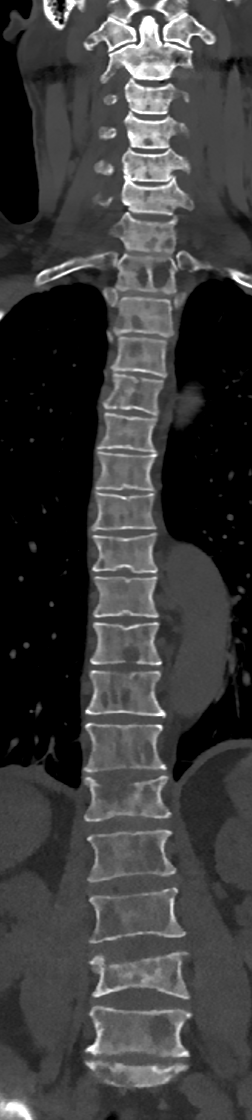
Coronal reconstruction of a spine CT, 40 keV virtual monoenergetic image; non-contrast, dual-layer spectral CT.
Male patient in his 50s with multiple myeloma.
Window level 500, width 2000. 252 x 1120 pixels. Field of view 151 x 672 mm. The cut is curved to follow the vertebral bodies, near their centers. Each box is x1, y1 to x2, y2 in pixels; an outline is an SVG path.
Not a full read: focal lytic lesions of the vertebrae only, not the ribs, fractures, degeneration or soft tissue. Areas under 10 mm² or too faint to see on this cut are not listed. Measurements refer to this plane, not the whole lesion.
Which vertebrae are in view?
The image shows C1 to L5.
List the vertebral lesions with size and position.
- 7 mm lytic lesion, at x1=171 y1=52 x2=182 y2=62.
- 5 mm lytic lesion, at x1=145 y1=139 x2=152 y2=144.
- 18 mm lytic lesion, in 2 parts (size of the first), x1=152 y1=260 x2=170 y2=287 and x1=138 y1=268 x2=147 y2=284.
- 7 mm lytic lesion, at x1=116 y1=317 x2=123 y2=326.
- 9 mm lytic lesion, at x1=132 y1=316 x2=141 y2=327.
- 8 mm lytic lesion, at x1=129 y1=343 x2=139 y2=354.
- 19 mm lytic lesion, in 3 parts (size of the first), x1=110 y1=378 x2=126 y2=405, x1=130 y1=392 x2=142 y2=405 and x1=136 y1=383 x2=140 y2=390.
- 6 mm lytic lesion, at x1=108 y1=462 x2=112 y2=471.
- 6 mm lytic lesion, at x1=104 y1=515 x2=109 y2=524.
- 12 mm lytic lesion, at x1=122 y1=644 x2=140 y2=662.
- 13 mm lytic lesion, in 3 parts (size of the first), x1=121 y1=688 x2=129 y2=709, x1=101 y1=692 x2=107 y2=706 and x1=110 y1=689 x2=117 y2=704.
- 10 mm lytic lesion, in 2 parts (size of the first), x1=145 y1=679 x2=150 y2=694 and x1=133 y1=675 x2=138 y2=681.
- 16 mm lytic lesion, at x1=115 y1=730 x2=121 y2=756.
- 14 mm lytic lesion, in 2 parts (size of the first), x1=142 y1=741 x2=152 y2=764 and x1=135 y1=742 x2=140 y2=762.
- 24 mm lytic lesion, in 2 parts (size of the first), x1=96 y1=785 x2=135 y2=807 and x1=142 y1=786 x2=152 y2=802.
- 11 mm lytic lesion, at x1=99 y1=844 x2=112 y2=861.
- 24 mm lytic lesion, at x1=146 y1=834 x2=163 y2=870.
- 25 mm lytic lesion, at x1=98 y1=900 x2=127 y2=939.
- 15 mm lytic lesion, at x1=159 y1=905 x2=169 y2=928.
- 11 mm lytic lesion, at x1=104 y1=971 x2=117 y2=987.
- 17 mm lytic lesion, at x1=147 y1=1016 x2=174 y2=1043.